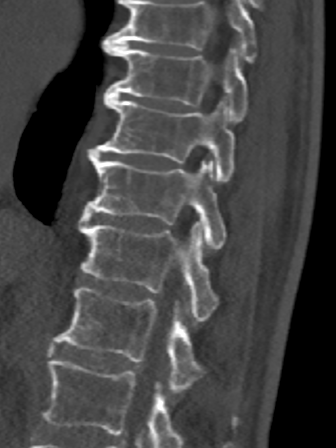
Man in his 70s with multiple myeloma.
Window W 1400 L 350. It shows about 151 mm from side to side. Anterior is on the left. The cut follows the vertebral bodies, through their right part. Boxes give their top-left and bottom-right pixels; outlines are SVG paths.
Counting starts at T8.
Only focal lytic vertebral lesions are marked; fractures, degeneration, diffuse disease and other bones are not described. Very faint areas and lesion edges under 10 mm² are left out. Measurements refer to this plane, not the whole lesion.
Sagittal reconstruction of a spine CT, conventional reconstruction; low-dose technique without contrast.
Vertebrae in view: T8 to L2.
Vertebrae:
T8: x1=104 y1=0 x2=256 y2=62
T9: x1=105 y1=45 x2=247 y2=121
T10: x1=89 y1=100 x2=235 y2=181
T11: x1=81 y1=155 x2=226 y2=249
T12: x1=79 y1=223 x2=217 y2=321
L1: x1=49 y1=288 x2=203 y2=392
L2: x1=43 y1=360 x2=237 y2=447
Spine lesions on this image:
[{"label": "osteolytic lesion", "size": "10 mm", "location": "x1=148 y1=11 x2=160 y2=32"},
{"label": "osteolytic lesion", "size": "8 mm", "location": "x1=152 y1=136 x2=166 y2=152"}]